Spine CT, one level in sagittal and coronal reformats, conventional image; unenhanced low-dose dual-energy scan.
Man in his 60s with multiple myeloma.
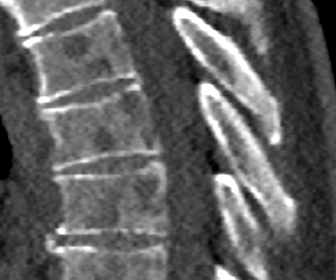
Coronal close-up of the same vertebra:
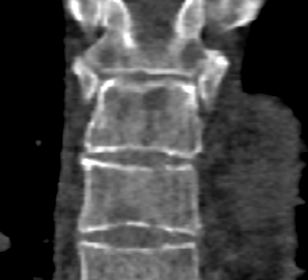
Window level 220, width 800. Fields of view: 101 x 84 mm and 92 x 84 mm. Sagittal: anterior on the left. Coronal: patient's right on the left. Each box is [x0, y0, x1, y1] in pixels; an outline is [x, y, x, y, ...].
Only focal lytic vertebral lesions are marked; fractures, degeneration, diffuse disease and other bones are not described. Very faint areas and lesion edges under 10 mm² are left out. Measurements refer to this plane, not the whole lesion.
Region: thoracic spine.
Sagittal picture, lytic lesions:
9 by 6 mm focal osteolytic lesion, at [62, 35, 90, 57].
7 by 5 mm focal osteolytic lesion, at [88, 56, 110, 77].
8 by 6 mm focal osteolytic lesion, at [95, 127, 113, 152].
12 by 7 mm focal osteolytic lesion, at [118, 92, 150, 122].
12 by 8 mm focal osteolytic lesion, outline [112, 199, 116, 200, 115, 206, 119, 213, 116, 227, 110, 230, 86, 227, 86, 223, 99, 217, 100, 208, 111, 206].
13 by 8 mm focal osteolytic lesion, outline [122, 175, 139, 175, 155, 180, 155, 189, 148, 201, 149, 209, 144, 209, 134, 188, 137, 180].
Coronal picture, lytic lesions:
- 6 by 5 mm focal osteolytic lesion, at [98, 46, 114, 65].
- 7 by 6 mm focal osteolytic lesion, at [182, 43, 201, 64].
- 20 by 9 mm focal osteolytic lesion, at [104, 88, 169, 119].
- 9 by 5 mm focal osteolytic lesion, at [108, 207, 138, 223].
- 7 by 5 mm focal osteolytic lesion, at [172, 248, 191, 265].
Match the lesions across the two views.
Sagittal [118, 92, 150, 122] matches coronal [104, 88, 169, 119]; AP 10 mm, transverse 20 mm, craniocaudal 9 mm.